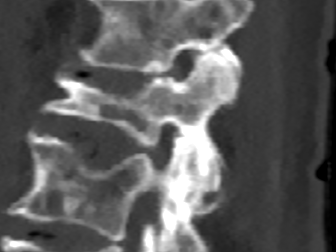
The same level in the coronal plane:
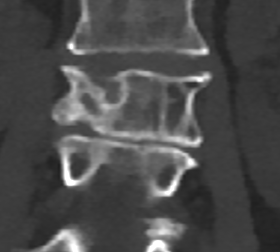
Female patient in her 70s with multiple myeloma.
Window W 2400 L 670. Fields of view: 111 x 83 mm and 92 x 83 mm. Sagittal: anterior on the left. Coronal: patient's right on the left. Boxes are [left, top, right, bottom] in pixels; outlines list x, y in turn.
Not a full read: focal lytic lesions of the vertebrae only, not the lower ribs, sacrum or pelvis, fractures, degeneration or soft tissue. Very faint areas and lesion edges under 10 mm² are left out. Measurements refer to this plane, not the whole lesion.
Spine CT, one level in sagittal and coronal reformats, 40 keV virtual monoenergetic image; unenhanced low-dose dual-energy scan.
Thoracic and lumbar spine.
Centered on L1. Neighbors in view: T12, L2 and L3.
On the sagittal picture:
11 x 5 mm focal lytic lesion, at [138, 8, 154, 41].
16 x 6 mm focal lytic lesion, outline [108, 104, 115, 105, 119, 110, 133, 110, 145, 120, 147, 124, 145, 130, 138, 130, 124, 118, 104, 117, 102, 108].
17 x 8 mm focal lytic lesion, in 3 parts (size of the first), outline [127, 168, 133, 170, 134, 182, 130, 187, 121, 189, 120, 197, 103, 202, 98, 207, 88, 196, 91, 188, 100, 181, 110, 180, 119, 171], [46, 190, 61, 215] and [64, 168, 77, 178].
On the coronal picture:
7 x 5 mm focal lytic lesion, at [104, 22, 125, 37].
Partly shown focal lytic lesion, at [109, 0, 128, 12].
7 x 3 mm focal lytic lesion, at [82, 94, 97, 113].
15 x 5 mm focal lytic lesion, in 2 parts (size of the first), [168, 84, 184, 128] and [144, 99, 158, 129].
8 x 6 mm focal lytic lesion, at [70, 153, 88, 175].
8 x 4 mm focal lytic lesion, at [159, 165, 173, 186].
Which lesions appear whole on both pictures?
Sagittal [102, 104, 147, 131] matches coronal [82, 94, 97, 113].